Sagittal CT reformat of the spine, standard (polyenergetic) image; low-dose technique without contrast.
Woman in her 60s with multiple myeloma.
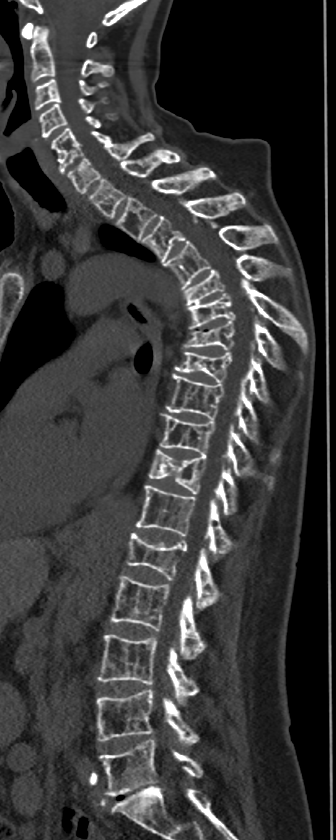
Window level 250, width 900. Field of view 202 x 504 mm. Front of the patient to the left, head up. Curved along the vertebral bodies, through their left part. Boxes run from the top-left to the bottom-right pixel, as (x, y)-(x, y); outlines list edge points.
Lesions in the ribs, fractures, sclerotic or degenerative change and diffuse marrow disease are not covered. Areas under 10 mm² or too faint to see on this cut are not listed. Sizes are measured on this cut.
Levels shown: C1 to L5.
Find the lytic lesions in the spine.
- 6 x 4 mm focal osteolytic lesion, at (35, 52)-(42, 60).
- 6 x 3 mm focal osteolytic lesion, at (41, 94)-(49, 102).
- 9 x 6 mm focal osteolytic lesion, at (58, 139)-(72, 150).
- 7 x 5 mm focal osteolytic lesion, at (101, 204)-(111, 212).
- 15 x 10 mm focal osteolytic lesion, at (123, 212)-(140, 235); mean about -20 HU.
- 7 x 3 mm focal osteolytic lesion, at (139, 211)-(150, 215).
- 13 x 10 mm focal osteolytic lesion, at (153, 225)-(172, 243); mean about 50 HU.
- 11 x 7 mm focal osteolytic lesion, at (184, 256)-(197, 271); mean about 10 HU.
- 5 x 4 mm focal osteolytic lesion, at (237, 234)-(243, 240).
- 8 x 4 mm focal osteolytic lesion, at (198, 309)-(210, 315).
- 11 x 5 mm focal osteolytic lesion, at (219, 329)-(229, 345).
- 6 x 4 mm focal osteolytic lesion, at (215, 360)-(221, 368).
- 16 x 6 mm focal osteolytic lesion, in 3 parts (size of the first), (175, 381)-(189, 405), (187, 388)-(204, 410) and (208, 393)-(213, 402); mean about -20 HU.
- 15 x 7 mm focal osteolytic lesion, in 2 parts (size of the first), (169, 424)-(187, 443) and (189, 429)-(198, 445); mean about -30 HU.
- 10 x 6 mm focal osteolytic lesion, at (182, 465)-(192, 478); mean about -20 HU.
- 19 x 7 mm focal osteolytic lesion, in 2 parts (size of the first), (146, 493)-(160, 523) and (163, 514)-(169, 522); mean about -10 HU.
- 10 x 6 mm focal osteolytic lesion, in 2 parts (size of the first), (135, 544)-(145, 558) and (152, 552)-(156, 562).
- 12 x 6 mm focal osteolytic lesion, in 5 parts (size of the first), (125, 583)-(137, 601), (117, 607)-(127, 617), (152, 592)-(157, 608), (142, 591)-(147, 599) and (152, 620)-(157, 625); mean about -30 HU.
- 23 x 9 mm focal osteolytic lesion, in 4 parts (size of the first), (109, 638)-(124, 675), (138, 644)-(148, 665), (128, 644)-(135, 661) and (104, 669)-(111, 677); mean about 0 HU.
- 21 x 15 mm focal osteolytic lesion, in 2 parts (size of the first), (102, 701)-(127, 733) and (139, 721)-(145, 729); mean about -30 HU.
- 14 x 8 mm focal osteolytic lesion, at (112, 758)-(125, 778); mean about -40 HU.